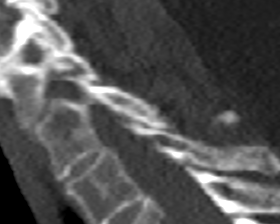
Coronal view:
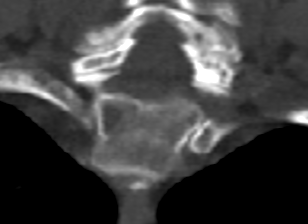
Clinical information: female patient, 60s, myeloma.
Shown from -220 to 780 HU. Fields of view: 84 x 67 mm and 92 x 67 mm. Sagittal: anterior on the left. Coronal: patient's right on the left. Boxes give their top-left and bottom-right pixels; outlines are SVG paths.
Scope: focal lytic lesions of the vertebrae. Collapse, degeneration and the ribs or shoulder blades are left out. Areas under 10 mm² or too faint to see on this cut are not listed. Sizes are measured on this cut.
Spine CT, one level in sagittal and coronal reformats, virtual monoenergetic reconstruction at 80 keV; low-dose, no contrast.
Region: cervical and thoracic spine.
The pictures are centered on T1. Neighbors in view: C5, C6, C7, T2 and T3.
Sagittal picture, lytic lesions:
- 12 x 5 mm lytic lesion, outline M83 183L92 186L98 200L106 207L103 218L97 219L93 215L86 197L78 190Z.
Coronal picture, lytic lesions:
No lytic lesion was outlined on this cut.